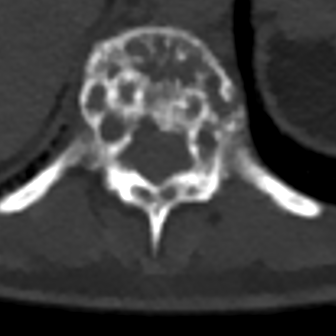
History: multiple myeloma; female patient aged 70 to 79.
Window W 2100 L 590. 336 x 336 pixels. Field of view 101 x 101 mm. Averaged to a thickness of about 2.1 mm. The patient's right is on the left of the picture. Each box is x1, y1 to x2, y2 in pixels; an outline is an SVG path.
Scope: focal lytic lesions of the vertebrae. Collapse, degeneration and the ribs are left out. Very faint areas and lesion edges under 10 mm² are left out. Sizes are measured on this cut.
Axial CT of the spine, zoomed in, virtual monoenergetic reconstruction at 40 keV; low-dose technique without contrast.
Region: thoracic spine.
Vertebra: x1=82 y1=27 x2=234 y2=239.
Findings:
2.5 x 1.3 cm focal osteolytic lesion, in 5 parts (size of the first), outline M154 37H161L167 46H175L172 51L174 62L182 63L191 56H199L201 63L206 67L205 70H196L194 80L187 84L178 79L171 81L167 78L151 81L149 76L138 68L143 57L130 54L125 47L130 41L138 40L152 55L156 51Z, outline M210 73L217 77L218 94L230 103V113L225 117H220L209 103L205 82Z, x1=101 y1=115 x2=123 y2=140, x1=88 y1=85 x2=103 y2=110 and x1=196 y1=125 x2=214 y2=149.
In all, one focal osteolytic lesion on this image.